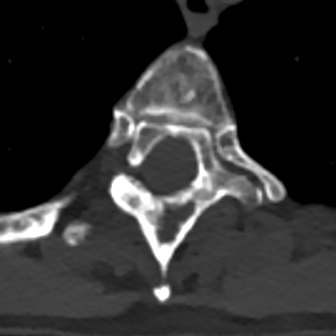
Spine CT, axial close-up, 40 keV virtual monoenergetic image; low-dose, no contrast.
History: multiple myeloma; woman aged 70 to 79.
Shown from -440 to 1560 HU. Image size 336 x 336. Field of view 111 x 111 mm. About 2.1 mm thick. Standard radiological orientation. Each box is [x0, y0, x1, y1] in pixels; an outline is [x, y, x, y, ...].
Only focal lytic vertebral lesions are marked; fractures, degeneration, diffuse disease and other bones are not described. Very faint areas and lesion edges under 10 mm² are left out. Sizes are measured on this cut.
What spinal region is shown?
Thoracic spine.
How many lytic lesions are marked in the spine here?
Three focal osteolytic lesions.
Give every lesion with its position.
- Focal osteolytic lesion, 8 mm, at [174, 56, 193, 75].
- Focal osteolytic lesion, 8 mm, at [197, 81, 216, 102].
- Focal osteolytic lesion, 16 mm, at [159, 203, 193, 239].